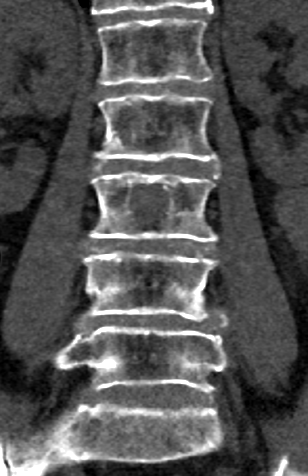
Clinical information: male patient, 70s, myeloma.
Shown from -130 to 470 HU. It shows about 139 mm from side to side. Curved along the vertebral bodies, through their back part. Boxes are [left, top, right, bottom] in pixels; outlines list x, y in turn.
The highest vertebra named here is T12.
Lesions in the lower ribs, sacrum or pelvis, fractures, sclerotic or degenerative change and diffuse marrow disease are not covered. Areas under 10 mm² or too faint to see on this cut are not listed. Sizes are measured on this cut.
Coronal CT reformat of the spine, standard (polyenergetic) image; low-dose technique without contrast.
Vertebrae in view: T12 to L5.
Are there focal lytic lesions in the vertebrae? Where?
4 mm focal lytic lesion, at [155, 32, 163, 39]. Focal lytic lesion, 23 mm, at [132, 184, 166, 230].
In all, two focal lytic lesions on this image. The largest measures 23 mm.